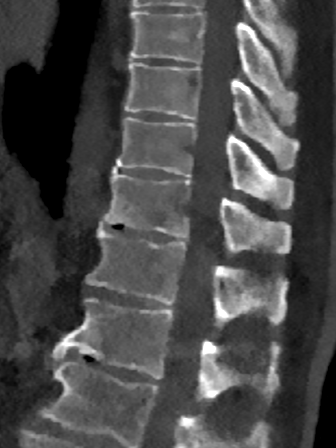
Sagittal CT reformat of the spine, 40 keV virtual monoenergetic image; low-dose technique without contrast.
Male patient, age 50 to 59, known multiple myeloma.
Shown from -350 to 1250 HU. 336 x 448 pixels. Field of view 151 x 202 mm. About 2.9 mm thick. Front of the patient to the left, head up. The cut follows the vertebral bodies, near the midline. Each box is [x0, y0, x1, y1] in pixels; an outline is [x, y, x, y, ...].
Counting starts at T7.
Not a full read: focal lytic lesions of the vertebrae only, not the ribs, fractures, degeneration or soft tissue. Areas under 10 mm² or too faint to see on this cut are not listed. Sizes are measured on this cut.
The image shows T7 to L3.
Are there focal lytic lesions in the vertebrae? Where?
Osteolytic lesion, 0.7 x 0.4 cm, at [188, 71, 197, 85].